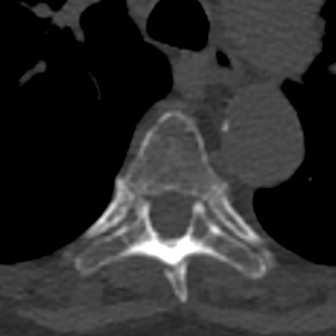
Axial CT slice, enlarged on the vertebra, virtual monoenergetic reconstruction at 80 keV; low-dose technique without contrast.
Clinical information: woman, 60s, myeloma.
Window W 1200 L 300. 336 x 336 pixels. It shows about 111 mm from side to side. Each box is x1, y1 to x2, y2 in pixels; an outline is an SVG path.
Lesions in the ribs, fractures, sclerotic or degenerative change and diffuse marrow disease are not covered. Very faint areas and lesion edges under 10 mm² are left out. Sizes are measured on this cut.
Region: thoracic spine.
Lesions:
14 x 8 mm lytic lesion, outline M170 117H174L183 124L186 131L194 134L198 146L196 150H185L184 141L180 137L161 135V126Z.
Summary: one lytic lesion.